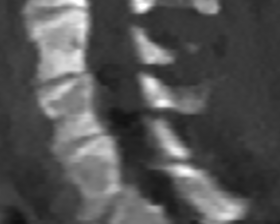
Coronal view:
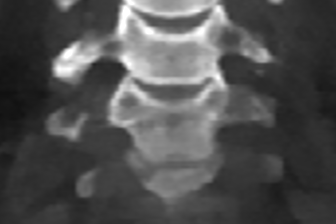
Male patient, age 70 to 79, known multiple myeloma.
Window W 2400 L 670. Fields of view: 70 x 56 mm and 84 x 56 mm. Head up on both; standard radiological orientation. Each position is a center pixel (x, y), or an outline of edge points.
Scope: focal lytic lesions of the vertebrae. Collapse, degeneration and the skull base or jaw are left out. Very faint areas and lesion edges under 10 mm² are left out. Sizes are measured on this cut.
Spine CT, one level in sagittal and coronal reformats, 40 keV virtual monoenergetic image; unenhanced low-dose dual-energy scan.
Region: cervical spine.
The pictures are centered on C5. Also in view: C3, C4, C6 and C7.
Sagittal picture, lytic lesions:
No focal lytic lesion is marked on this image.
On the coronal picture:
No lytic lesion is recorded on this cut.